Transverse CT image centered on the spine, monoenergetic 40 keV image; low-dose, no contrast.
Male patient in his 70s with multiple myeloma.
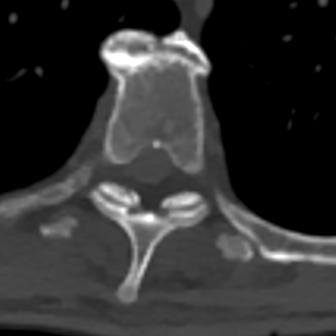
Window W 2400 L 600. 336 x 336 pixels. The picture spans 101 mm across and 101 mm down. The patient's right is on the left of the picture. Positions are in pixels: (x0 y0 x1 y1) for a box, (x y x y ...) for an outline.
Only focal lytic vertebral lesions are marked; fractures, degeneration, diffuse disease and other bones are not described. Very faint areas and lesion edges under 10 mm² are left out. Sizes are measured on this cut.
Thoracic spine.
The vertebra's cross-section is at (91 47 209 301).
Lesions:
No focal lytic lesion is marked on this image.